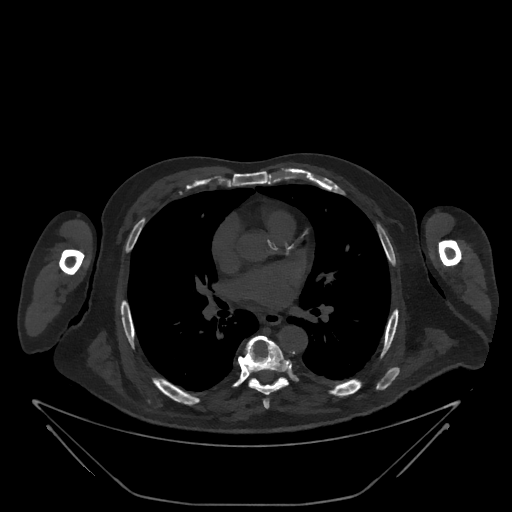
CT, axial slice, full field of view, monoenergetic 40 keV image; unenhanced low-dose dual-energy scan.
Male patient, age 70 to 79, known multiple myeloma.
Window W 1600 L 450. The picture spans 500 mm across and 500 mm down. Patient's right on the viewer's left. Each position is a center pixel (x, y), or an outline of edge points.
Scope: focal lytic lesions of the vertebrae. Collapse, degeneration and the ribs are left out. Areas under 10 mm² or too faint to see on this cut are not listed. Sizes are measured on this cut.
The slice lies in the thoracic spine.
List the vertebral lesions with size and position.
21 by 15 mm lytic lesion, at center (260, 349).
In all, one lytic lesion on this image.